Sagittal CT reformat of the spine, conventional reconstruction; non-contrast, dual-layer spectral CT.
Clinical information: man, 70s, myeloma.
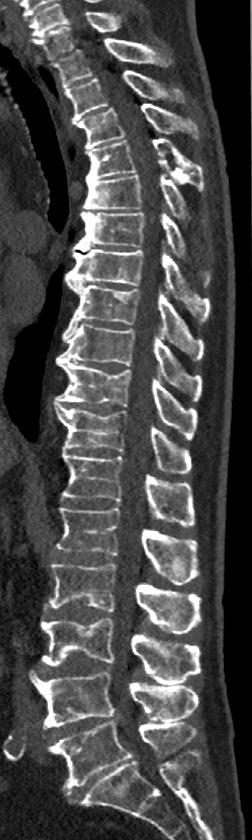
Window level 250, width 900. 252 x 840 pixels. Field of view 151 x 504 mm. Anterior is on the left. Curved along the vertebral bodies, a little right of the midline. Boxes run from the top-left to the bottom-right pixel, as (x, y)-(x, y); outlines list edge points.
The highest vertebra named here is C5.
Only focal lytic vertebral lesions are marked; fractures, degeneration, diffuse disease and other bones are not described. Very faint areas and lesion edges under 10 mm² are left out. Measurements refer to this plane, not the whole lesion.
Levels shown: C5 to L5.
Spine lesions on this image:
Focal lytic lesion, partly visible, at (30, 0)-(36, 6).
Focal lytic lesion, 7 x 4 mm, at (46, 38)-(52, 49).
Focal lytic lesion, 5 x 3 mm, at (119, 193)-(123, 200).
Focal lytic lesion, 6 x 5 mm, at (126, 301)-(133, 308).
Focal lytic lesion, 16 x 5 mm, at (87, 330)-(97, 356); mean about 50 HU.
Focal lytic lesion, 9 x 6 mm, at (77, 416)-(86, 428).
Focal lytic lesion, 6 x 5 mm, at (61, 573)-(70, 581).
Focal lytic lesion, 20 x 15 mm, outline (71, 689) (73, 689) (73, 693) (76, 694) (78, 701) (84, 704) (86, 711) (77, 712) (72, 707) (67, 706) (65, 708) (66, 712) (63, 712) (61, 714) (56, 712) (54, 710) (54, 702) (58, 701) (66, 703) (69, 700) (71, 700) (73, 697) (67, 694) (67, 692); mean about 80 HU.
Focal lytic lesion, 5 x 4 mm, at (178, 703)-(184, 710).